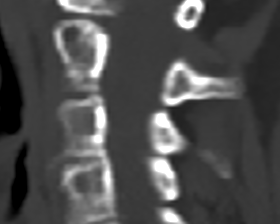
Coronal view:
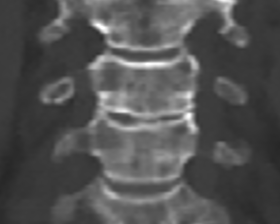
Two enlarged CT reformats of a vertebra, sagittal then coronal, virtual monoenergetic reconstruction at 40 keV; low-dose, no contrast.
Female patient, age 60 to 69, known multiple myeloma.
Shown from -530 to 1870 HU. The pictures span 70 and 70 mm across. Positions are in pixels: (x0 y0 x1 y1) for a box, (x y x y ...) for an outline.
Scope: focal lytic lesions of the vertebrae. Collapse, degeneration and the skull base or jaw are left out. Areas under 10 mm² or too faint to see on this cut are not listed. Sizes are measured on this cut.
The pictures show the cervical spine.
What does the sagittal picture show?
Lytic lesion, 8 by 4 mm, at (63 26 79 57).
Lytic lesion, 8 by 6 mm, at (72 106 94 134).
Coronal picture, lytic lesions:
- Lytic lesion, 8 by 4 mm, at (100 62 118 90).
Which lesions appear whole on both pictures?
Sagittal (72 106 94 134) matches coronal (100 62 118 90); AP 6 mm, transverse 5 mm, craniocaudal 7 mm.